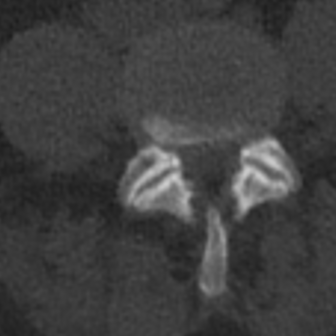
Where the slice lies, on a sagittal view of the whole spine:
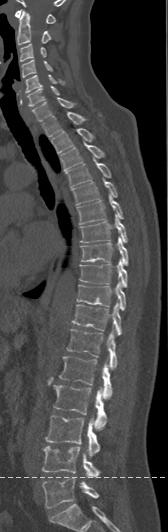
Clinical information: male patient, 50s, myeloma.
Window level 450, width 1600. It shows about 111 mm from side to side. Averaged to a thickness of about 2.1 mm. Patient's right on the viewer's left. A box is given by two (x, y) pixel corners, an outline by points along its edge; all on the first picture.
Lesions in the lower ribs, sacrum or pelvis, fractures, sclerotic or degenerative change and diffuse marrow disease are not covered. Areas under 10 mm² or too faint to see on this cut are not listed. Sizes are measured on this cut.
Top picture: axial CT slice, enlarged on the vertebra, virtual monoenergetic reconstruction at 80 keV; low-dose technique without contrast.
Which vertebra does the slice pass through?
Levels in the slice: L4 and L5.
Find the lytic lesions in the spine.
No focal lytic lesion is marked on this image.